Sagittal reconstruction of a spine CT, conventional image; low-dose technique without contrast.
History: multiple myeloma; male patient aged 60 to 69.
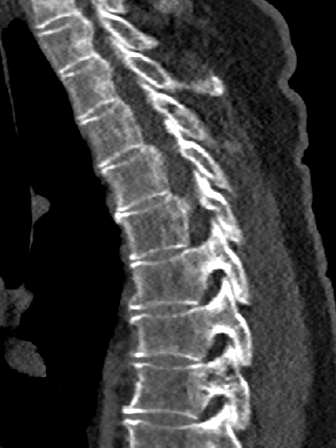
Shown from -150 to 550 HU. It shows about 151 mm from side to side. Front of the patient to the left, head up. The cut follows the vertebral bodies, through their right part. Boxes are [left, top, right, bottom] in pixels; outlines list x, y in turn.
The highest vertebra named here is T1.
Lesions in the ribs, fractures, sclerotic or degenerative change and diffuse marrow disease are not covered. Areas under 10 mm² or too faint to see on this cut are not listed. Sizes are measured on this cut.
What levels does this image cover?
The image shows T1 to T10.
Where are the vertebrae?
T1: [30, 0, 173, 27]; T2: [38, 3, 155, 71]; T3: [61, 43, 222, 118]; T4: [81, 84, 207, 165]; T5: [101, 120, 230, 209]; T6: [116, 172, 240, 259]; T7: [130, 223, 249, 309]; T8: [130, 278, 251, 365]; T9: [122, 347, 251, 428]; T10: [124, 406, 240, 447]
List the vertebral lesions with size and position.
9 x 4 mm lytic lesion, at [172, 264, 182, 282].
Partly shown lytic lesion, at [171, 433, 192, 447].